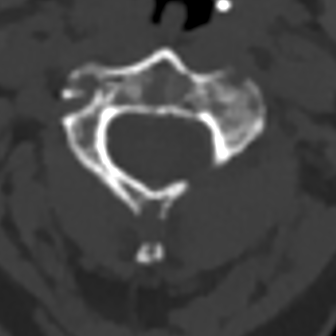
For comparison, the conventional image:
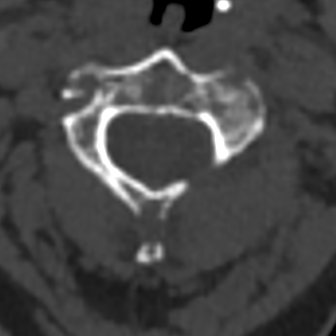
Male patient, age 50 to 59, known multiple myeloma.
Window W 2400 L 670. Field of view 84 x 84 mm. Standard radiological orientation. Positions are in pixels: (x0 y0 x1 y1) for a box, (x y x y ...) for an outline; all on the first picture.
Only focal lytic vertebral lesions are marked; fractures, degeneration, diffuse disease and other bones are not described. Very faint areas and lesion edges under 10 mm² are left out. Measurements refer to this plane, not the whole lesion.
Top picture: transverse CT image centered on the spine, virtual monoenergetic reconstruction at 40 keV; non-contrast, dual-layer spectral CT.
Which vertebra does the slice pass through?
Level: C2.
Vertebra: (63 47 265 261).
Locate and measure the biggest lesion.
Focal osteolytic lesion, 13 mm, at (142 63 190 104).
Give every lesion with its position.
Focal osteolytic lesion, 4 mm, at (79 78 94 89).
Focal osteolytic lesion, 7 mm, at (79 121 94 147).
Focal osteolytic lesion, 9 mm, at (141 205 160 241).
Focal osteolytic lesion, 13 mm, at (142 63 190 104).